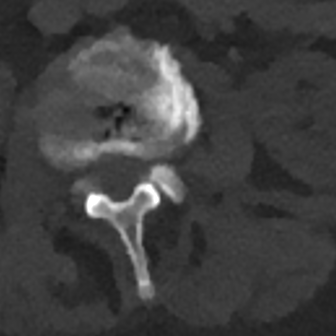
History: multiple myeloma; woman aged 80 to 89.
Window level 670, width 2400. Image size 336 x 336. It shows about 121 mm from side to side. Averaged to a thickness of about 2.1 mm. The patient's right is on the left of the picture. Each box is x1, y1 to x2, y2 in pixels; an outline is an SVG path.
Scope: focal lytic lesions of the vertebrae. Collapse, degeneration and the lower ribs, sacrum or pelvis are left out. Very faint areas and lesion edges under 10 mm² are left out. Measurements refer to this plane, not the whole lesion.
Axial CT slice, enlarged on the vertebra, monoenergetic 40 keV image; low-dose technique without contrast.
The slice lies in the lumbar spine.
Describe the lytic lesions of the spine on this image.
No focal lytic lesion is marked on this image.